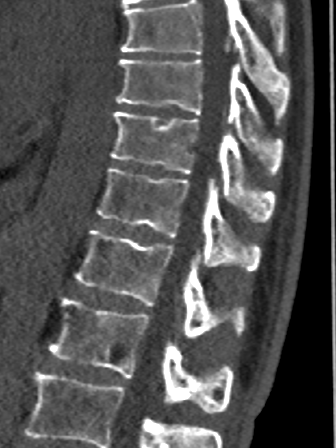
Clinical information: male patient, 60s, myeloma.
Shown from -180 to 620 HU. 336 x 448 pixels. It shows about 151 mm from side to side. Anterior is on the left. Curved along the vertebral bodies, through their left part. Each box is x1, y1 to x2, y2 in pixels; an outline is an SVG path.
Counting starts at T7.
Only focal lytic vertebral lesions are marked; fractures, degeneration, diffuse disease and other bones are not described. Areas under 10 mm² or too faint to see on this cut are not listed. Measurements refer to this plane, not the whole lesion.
Sagittal reconstruction of a spine CT, standard (polyenergetic) image; low-dose technique without contrast.
Vertebrae in view: T7 to L2.
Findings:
6 x 5 mm focal lytic lesion, at x1=97 y1=240 x2=108 y2=252. 6 x 4 mm focal lytic lesion, at x1=70 y1=332 x2=82 y2=340. 11 x 7 mm focal lytic lesion, at x1=109 y1=344 x2=130 y2=363; mean about -20 HU.
Total: three focal lytic lesions. The largest measures 11 x 7 mm.